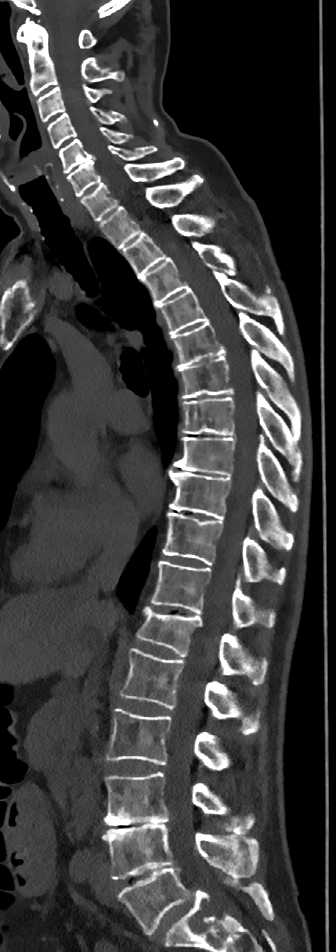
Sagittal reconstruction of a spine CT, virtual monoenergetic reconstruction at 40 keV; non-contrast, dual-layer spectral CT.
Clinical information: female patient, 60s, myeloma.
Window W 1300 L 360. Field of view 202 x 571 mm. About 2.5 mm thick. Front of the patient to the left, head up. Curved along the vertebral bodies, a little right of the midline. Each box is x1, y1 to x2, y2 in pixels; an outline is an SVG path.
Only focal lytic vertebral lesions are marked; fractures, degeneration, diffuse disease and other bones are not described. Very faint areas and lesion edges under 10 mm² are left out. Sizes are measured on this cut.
Levels shown: C1 to L5.
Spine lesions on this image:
Osteolytic lesion, 7 mm, at x1=35 y1=62 x2=43 y2=71. Osteolytic lesion, 5 mm, at x1=133 y1=247 x2=139 y2=254. 8 mm osteolytic lesion, at x1=144 y1=241 x2=154 y2=250. 16 mm osteolytic lesion, at x1=203 y1=251 x2=226 y2=267. Osteolytic lesion, 12 mm, at x1=167 y1=306 x2=176 y2=324. 10 mm osteolytic lesion, at x1=189 y1=349 x2=203 y2=357. Osteolytic lesion, 7 mm, at x1=206 y1=327 x2=211 y2=337. Osteolytic lesion, 13 mm, at x1=197 y1=368 x2=210 y2=388. Osteolytic lesion, 7 mm, at x1=189 y1=407 x2=193 y2=418. 6 mm osteolytic lesion, at x1=206 y1=421 x2=214 y2=426. 13 mm osteolytic lesion, at x1=174 y1=523 x2=186 y2=544. 14 mm osteolytic lesion, in 2 parts (size of the first), x1=125 y1=721 x2=139 y2=743 and x1=117 y1=722 x2=121 y2=731. 8 mm osteolytic lesion, at x1=112 y1=786 x2=123 y2=794. Osteolytic lesion, 17 mm, at x1=148 y1=785 x2=160 y2=812. 5 mm osteolytic lesion, at x1=161 y1=880 x2=168 y2=884.
Total: 15 osteolytic lesions.